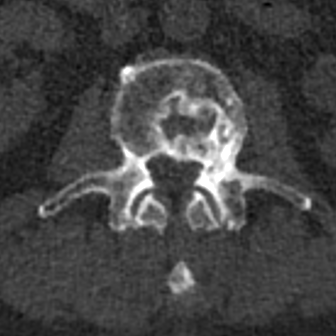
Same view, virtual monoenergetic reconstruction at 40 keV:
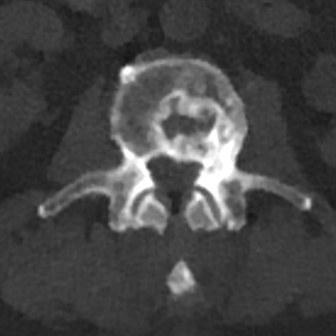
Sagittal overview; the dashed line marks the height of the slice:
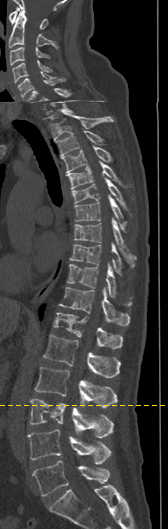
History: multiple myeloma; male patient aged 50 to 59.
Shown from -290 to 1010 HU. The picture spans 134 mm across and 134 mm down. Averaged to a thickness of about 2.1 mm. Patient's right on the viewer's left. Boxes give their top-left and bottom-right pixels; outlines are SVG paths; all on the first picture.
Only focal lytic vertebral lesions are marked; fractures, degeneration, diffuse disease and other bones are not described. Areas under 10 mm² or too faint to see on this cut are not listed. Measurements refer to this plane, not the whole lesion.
Top picture: transverse CT image centered on the spine, conventional image; non-contrast, dual-layer spectral CT.
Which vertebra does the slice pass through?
Levels in the slice: L2 and L3.
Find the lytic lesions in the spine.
12 mm focal lytic lesion, in 2 parts (size of the first), outline M174 114L184 115L190 121V128L187 131L178 129L170 138L162 125V121Z and x1=206 y1=86 x2=217 y2=99.